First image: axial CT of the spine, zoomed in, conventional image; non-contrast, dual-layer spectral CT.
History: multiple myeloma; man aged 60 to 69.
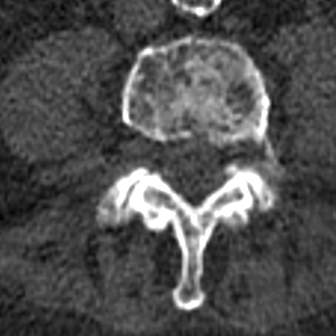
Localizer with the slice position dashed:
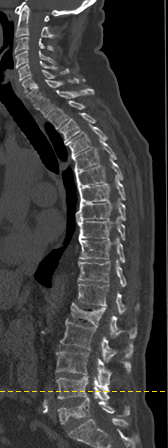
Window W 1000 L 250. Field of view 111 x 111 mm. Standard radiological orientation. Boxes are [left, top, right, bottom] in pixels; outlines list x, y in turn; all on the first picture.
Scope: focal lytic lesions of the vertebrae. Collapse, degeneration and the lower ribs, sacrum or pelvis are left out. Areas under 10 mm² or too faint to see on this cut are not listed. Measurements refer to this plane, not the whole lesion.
The slice cuts parts of L4 and L5.
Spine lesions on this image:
| Finding | Size | Location |
|---|---|---|
| lytic lesion | 2.2 x 0.8 cm | in 2 parts (size of the first), outline [145, 58, 154, 59, 157, 64, 157, 77, 153, 92, 140, 91, 140, 100, 147, 102, 152, 111, 150, 116, 140, 122, 132, 118, 129, 100, 135, 93, 135, 83, 144, 78, 139, 70] and [170, 46, 190, 100] |
| lytic lesion | 1.1 x 0.8 cm | [227, 83, 252, 113] |